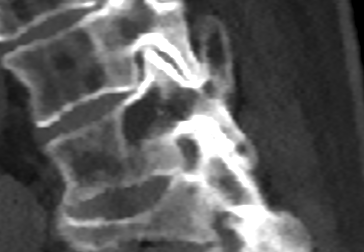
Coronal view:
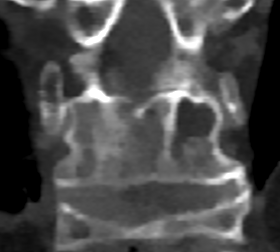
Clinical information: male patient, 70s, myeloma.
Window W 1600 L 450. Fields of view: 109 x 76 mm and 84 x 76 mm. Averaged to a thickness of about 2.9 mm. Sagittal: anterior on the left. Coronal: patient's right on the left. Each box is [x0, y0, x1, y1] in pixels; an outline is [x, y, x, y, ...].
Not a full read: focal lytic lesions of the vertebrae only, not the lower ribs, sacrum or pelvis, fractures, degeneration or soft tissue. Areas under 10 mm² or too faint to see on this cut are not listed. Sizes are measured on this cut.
Spine CT, one level in sagittal and coronal reformats, monoenergetic 40 keV image; low-dose, no contrast.
Region: thoracic and lumbar spine.
The pictures are centered on T11. Also in view: T9, T10, T12 and L1.
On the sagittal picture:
- Lytic lesion, partly visible, outline [12, 0, 26, 0, 33, 14, 32, 18, 27, 21, 18, 18, 11, 7].
- Lytic lesion, 25 by 16 mm, outline [78, 31, 91, 42, 91, 49, 78, 66, 84, 69, 93, 62, 97, 63, 104, 73, 101, 85, 94, 90, 86, 90, 80, 82, 76, 97, 68, 99, 60, 92, 58, 106, 50, 108, 43, 101, 47, 75, 56, 73, 53, 59, 60, 52, 74, 55, 79, 51, 79, 42, 76, 39].
- Lytic lesion, 22 by 13 mm, seen as 2 separate areas, of which the first was measured, outline [153, 87, 156, 88, 162, 103, 177, 93, 186, 102, 185, 110, 182, 117, 171, 126, 150, 127, 139, 146, 129, 144, 125, 137, 125, 110, 140, 101] and outline [84, 151, 105, 152, 120, 162, 120, 171, 113, 176, 98, 170, 90, 182, 82, 178, 77, 179, 73, 171, 73, 153].
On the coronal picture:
- Lytic lesion, 18 by 12 mm, outline [185, 99, 196, 105, 207, 106, 215, 114, 215, 118, 212, 128, 206, 135, 191, 136, 183, 144, 183, 151, 179, 157, 175, 157, 171, 149, 171, 139, 177, 128, 177, 108].
- Lytic lesion, 5 by 4 mm, at [73, 225, 88, 238].